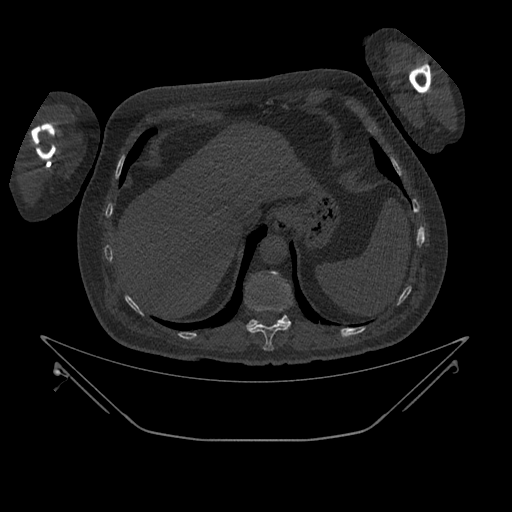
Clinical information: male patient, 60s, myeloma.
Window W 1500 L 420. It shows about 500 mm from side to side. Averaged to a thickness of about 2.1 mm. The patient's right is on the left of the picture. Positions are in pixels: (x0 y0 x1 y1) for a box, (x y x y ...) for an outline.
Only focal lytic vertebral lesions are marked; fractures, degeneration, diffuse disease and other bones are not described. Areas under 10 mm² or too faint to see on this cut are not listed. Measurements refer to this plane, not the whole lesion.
Axial CT slice of the trunk, standard (polyenergetic) image; non-contrast, dual-layer spectral CT.
The slice lies in the thoracic spine.
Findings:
No lytic lesion was outlined on this cut.